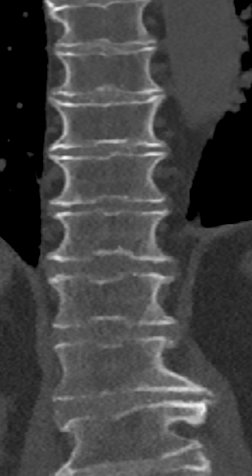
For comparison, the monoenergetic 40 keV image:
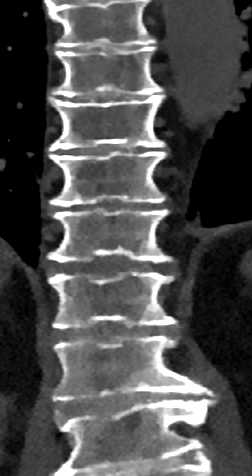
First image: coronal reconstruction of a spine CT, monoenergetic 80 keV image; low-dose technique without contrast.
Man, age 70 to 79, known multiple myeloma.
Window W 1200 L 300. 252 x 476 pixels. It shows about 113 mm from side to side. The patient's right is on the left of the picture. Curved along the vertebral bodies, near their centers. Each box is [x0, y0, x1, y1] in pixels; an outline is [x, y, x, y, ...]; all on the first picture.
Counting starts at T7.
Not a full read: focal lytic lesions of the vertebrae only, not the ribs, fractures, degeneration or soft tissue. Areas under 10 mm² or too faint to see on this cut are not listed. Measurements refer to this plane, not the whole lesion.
Vertebrae in view: T7 to L3.
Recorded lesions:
Osteolytic lesion, 13 by 11 mm, at [114, 55, 139, 80].
Osteolytic lesion, 14 by 13 mm, at [77, 163, 106, 191].